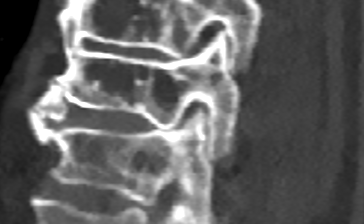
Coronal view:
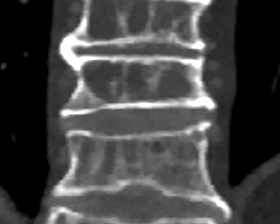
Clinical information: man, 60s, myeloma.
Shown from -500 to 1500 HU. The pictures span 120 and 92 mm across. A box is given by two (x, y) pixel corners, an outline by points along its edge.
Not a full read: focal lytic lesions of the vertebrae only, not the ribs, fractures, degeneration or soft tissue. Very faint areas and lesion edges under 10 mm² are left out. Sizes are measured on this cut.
Spine CT, one level in sagittal and coronal reformats, 40 keV virtual monoenergetic image; low-dose, no contrast.
The pictures show the thoracic spine.
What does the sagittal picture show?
- Partly shown lytic lesion, in 2 parts, outline (96, 0) (139, 0) (142, 5) (150, 6) (156, 10) (159, 19) (157, 36) (152, 38) (143, 34) (137, 37) (132, 25) (118, 37) (102, 36) (92, 24) (91, 9) and (173, 18)-(186, 48).
- 21 by 13 mm lytic lesion, in 2 parts (size of the first), outline (95, 59) (108, 59) (111, 63) (132, 64) (147, 68) (146, 78) (137, 78) (133, 81) (139, 89) (141, 101) (129, 103) (121, 96) (113, 96) (104, 90) (100, 80) (87, 79) (87, 66) and outline (158, 69) (166, 72) (173, 82) (188, 83) (170, 112) (165, 112) (160, 108) (152, 95) (152, 86) (155, 82) (153, 73).
- 14 by 9 mm lytic lesion, in 2 parts (size of the first), outline (76, 135) (84, 135) (87, 140) (101, 143) (106, 156) (106, 164) (101, 166) (90, 161) (76, 160) (72, 153) and outline (139, 151) (146, 151) (163, 159) (165, 166) (156, 172) (135, 169) (131, 166) (131, 158).
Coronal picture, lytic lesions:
- Partly shown lytic lesion, in 2 parts, outline (92, 0) (148, 0) (148, 21) (145, 28) (131, 33) (128, 30) (128, 12) (117, 7) (115, 36) (110, 39) (90, 38) (89, 7) and outline (172, 1) (189, 6) (186, 12) (189, 27) (185, 36) (177, 30) (178, 23) (182, 19) (180, 17) (174, 18) (167, 28) (152, 29) (158, 6).
- 36 by 13 mm lytic lesion, outline (101, 62) (116, 63) (124, 73) (133, 63) (156, 66) (145, 77) (145, 83) (152, 90) (157, 87) (165, 70) (181, 64) (191, 90) (185, 95) (165, 100) (133, 99) (129, 93) (123, 92) (114, 101) (107, 102) (97, 97) (84, 80) (84, 66).
- 15 by 6 mm lytic lesion, in 6 parts (size of the first), outline (76, 136) (81, 140) (88, 138) (94, 142) (93, 151) (88, 158) (88, 167) (85, 173) (80, 175) (79, 182) (75, 181) (75, 172) (80, 162) (78, 153) (81, 146) (75, 141), outline (108, 142) (115, 143) (112, 171) (105, 182) (96, 182) (98, 171) (104, 162) (104, 149), (178, 142)-(198, 159), (125, 142)-(136, 162), (162, 166)-(184, 180) and (152, 142)-(165, 152).